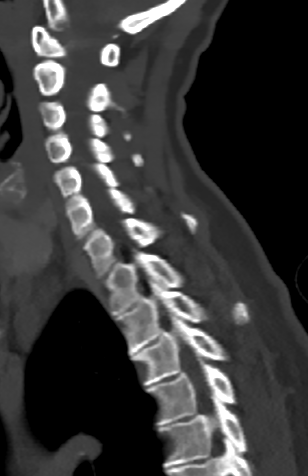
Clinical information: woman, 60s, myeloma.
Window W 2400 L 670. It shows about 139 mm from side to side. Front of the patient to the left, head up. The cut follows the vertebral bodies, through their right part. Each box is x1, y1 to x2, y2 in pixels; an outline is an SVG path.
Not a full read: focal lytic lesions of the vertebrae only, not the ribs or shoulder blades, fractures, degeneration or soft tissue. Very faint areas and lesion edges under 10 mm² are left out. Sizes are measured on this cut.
Sagittal CT reformat of the spine, 40 keV virtual monoenergetic image; unenhanced low-dose dual-energy scan.
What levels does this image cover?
Levels shown: C1 to T6.
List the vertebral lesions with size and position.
No lytic lesion is recorded on this cut.